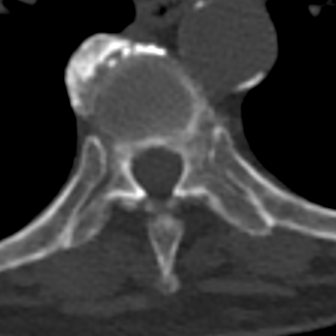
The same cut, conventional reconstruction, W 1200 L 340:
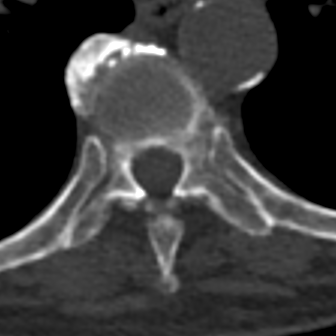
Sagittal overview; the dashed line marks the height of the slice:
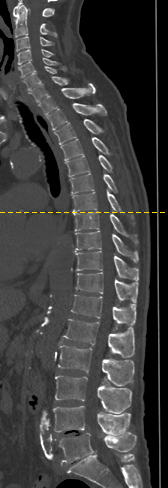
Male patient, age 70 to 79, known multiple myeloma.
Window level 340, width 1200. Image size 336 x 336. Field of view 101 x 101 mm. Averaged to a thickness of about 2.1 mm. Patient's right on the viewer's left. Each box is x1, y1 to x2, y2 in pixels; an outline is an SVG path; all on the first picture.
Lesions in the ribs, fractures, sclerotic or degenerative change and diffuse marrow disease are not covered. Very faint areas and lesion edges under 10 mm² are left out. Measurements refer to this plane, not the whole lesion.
Top picture: transverse CT image centered on the spine, virtual monoenergetic reconstruction at 80 keV; non-contrast, dual-layer spectral CT.
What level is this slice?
The slice cuts parts of T7 and T8.
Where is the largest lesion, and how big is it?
No focal lytic lesion is marked on this image.